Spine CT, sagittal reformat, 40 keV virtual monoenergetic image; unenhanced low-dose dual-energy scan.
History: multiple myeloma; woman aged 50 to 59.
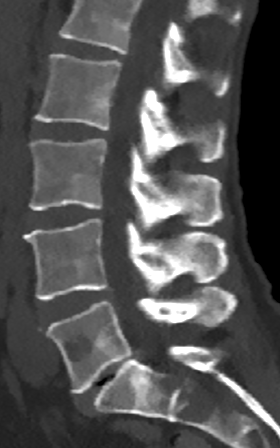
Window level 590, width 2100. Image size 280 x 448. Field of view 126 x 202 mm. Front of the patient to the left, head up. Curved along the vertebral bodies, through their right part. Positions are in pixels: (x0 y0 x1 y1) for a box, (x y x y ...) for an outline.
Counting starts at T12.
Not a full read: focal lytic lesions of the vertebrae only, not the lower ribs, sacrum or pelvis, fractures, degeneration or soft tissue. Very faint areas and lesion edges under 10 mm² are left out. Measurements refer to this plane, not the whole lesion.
The image shows T12 to L5.
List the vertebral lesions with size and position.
| Finding | Size | Location |
|---|---|---|
| focal osteolytic lesion | 13 mm | (65 334 91 360) |